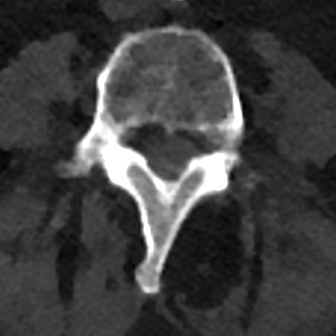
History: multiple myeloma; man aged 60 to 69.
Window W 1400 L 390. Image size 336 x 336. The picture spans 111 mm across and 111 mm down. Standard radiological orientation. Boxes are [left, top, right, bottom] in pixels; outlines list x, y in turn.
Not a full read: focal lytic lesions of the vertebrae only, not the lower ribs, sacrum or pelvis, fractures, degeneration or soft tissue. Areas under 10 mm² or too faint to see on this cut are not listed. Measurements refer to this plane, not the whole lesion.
Transverse CT image centered on the spine, virtual monoenergetic reconstruction at 40 keV; low-dose technique without contrast.
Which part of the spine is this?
Region: lumbar spine.
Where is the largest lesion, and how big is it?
No lytic lesion was outlined on this cut.